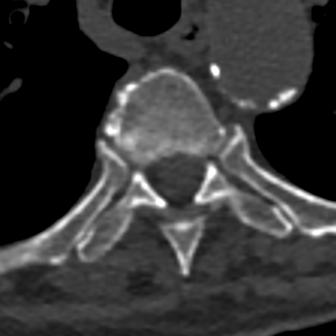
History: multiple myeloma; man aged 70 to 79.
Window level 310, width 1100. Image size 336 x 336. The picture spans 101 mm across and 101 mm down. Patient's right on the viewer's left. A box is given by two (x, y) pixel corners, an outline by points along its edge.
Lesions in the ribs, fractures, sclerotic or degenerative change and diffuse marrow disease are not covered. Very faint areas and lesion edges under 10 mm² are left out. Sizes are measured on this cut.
Axial CT of the spine, zoomed in, standard (polyenergetic) image; low-dose technique without contrast.
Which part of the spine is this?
Region: thoracic spine.
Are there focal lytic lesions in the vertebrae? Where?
No lytic lesion was outlined on this cut.